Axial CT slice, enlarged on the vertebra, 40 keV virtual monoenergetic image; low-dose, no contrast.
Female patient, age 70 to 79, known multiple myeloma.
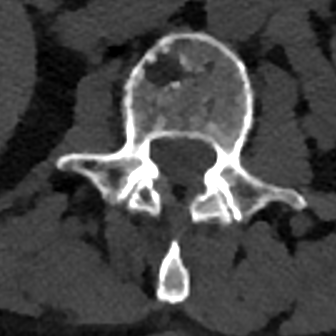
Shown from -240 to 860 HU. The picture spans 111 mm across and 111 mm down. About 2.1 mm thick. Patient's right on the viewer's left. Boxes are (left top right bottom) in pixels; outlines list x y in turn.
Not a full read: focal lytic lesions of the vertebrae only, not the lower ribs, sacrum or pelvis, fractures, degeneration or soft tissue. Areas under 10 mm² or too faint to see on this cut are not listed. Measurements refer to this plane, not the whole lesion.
Lumbar spine.
The slice cuts parts of L1 and L2.
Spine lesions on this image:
[{"label": "osteolytic lesion", "size": "1.9 x 1.4 cm", "location": "outline (181 39 188 39 190 43 178 50 176 56 182 68 185 71 194 72 196 77 172 80 166 85 151 83 145 77 145 65 156 61 158 54 168 54 173 44)"},
{"label": "osteolytic lesion", "size": "0.6 x 0.4 cm", "location": "(203 97 214 113)"}]